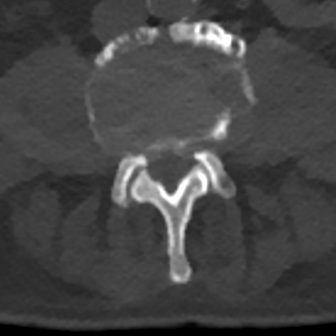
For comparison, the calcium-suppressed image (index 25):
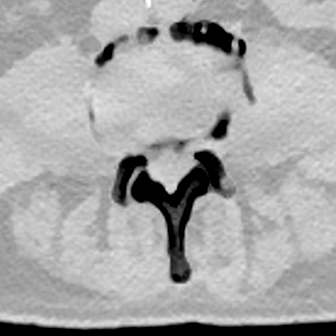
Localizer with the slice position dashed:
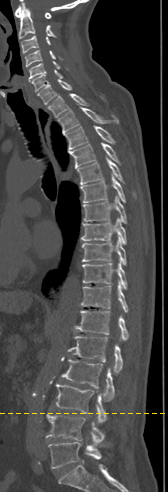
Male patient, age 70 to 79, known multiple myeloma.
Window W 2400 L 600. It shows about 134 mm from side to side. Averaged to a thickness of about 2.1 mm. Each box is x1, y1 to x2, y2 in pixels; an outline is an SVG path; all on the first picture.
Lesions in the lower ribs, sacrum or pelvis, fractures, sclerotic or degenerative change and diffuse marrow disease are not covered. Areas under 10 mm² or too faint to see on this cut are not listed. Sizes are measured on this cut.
First image: axial CT slice, enlarged on the vertebra, 40 keV virtual monoenergetic image; low-dose technique without contrast.
The slice cuts parts of L3 and L4.
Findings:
No focal lytic lesion is marked on this image.